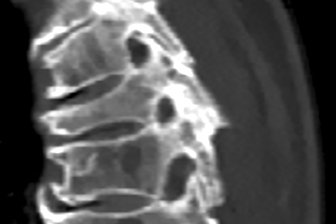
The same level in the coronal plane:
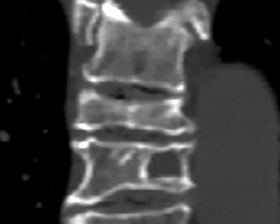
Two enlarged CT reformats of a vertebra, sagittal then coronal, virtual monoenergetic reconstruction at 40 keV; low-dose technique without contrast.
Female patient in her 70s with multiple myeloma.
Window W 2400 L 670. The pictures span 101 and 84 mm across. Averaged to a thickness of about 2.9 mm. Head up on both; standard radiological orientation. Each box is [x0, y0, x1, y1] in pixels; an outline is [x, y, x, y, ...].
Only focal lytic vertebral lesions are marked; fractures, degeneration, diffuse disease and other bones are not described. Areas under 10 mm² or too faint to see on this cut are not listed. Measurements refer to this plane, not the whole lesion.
Region: thoracic spine.
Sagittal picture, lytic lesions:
4 by 4 mm osteolytic lesion, at [66, 73, 78, 85].
15 by 11 mm osteolytic lesion, at [96, 143, 140, 179].
Partly shown osteolytic lesion, at [118, 217, 142, 223].
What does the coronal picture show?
7 by 4 mm osteolytic lesion, at [133, 50, 146, 71].
12 by 8 mm osteolytic lesion, at [148, 150, 182, 178].
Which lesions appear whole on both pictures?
The lesion at [96, 143, 140, 179] (sagittal) is the one at [148, 150, 182, 178] (coronal): 13 mm front to back, 10 mm side to side, 11 mm tall.